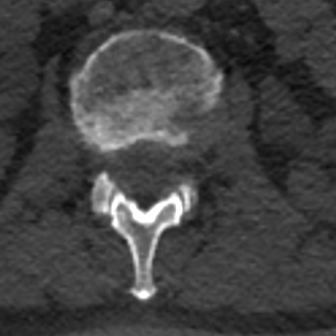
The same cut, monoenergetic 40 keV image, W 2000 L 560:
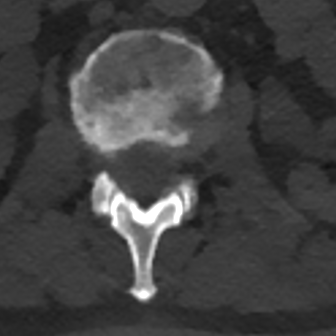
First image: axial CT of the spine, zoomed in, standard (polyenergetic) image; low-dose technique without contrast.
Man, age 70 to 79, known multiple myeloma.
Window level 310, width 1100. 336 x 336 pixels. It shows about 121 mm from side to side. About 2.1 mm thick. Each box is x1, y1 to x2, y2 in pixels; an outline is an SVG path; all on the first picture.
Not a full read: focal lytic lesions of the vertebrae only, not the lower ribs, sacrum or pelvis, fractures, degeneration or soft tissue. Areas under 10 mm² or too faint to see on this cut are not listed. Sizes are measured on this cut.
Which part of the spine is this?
Lumbar spine.
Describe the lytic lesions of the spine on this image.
No lytic lesion was outlined on this cut.